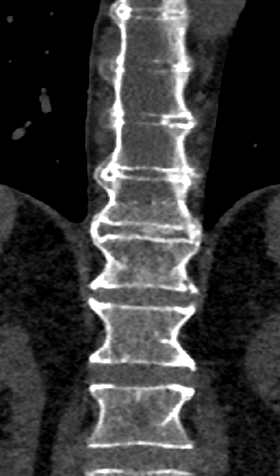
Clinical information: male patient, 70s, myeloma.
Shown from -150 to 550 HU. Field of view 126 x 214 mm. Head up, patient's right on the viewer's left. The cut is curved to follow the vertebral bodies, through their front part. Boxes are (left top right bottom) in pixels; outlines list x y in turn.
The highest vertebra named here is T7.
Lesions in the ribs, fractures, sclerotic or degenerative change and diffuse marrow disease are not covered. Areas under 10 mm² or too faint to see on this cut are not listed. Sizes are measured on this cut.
Spine CT, coronal reformat, conventional reconstruction; low-dose technique without contrast.
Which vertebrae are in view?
Levels shown: T7 to L3.
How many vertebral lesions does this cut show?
Seven lytic lesions.
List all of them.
- Lytic lesion, partly visible, at (130 0 162 8).
- Lytic lesion, 24 mm, outline (130 20 155 21 162 36 168 40 166 53 163 56 157 55 150 62 127 65 128 34 126 28).
- Lytic lesion, 26 mm, outline (129 69 151 71 168 77 166 88 172 102 167 111 134 113 124 108 121 84 123 76).
- Lytic lesion, 27 mm, outline (128 124 167 128 168 141 172 147 170 166 126 164 127 156 123 150 121 137 124 134 124 127).
- Lytic lesion, 25 mm, at (117 180 172 210).
- Lytic lesion, 8 mm, at (119 272 133 283).
- Lytic lesion, 11 mm, at (132 404 148 427).